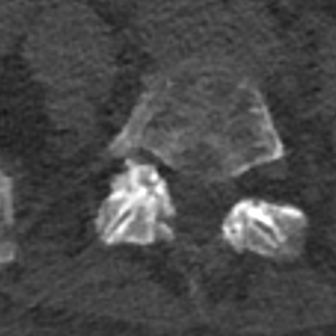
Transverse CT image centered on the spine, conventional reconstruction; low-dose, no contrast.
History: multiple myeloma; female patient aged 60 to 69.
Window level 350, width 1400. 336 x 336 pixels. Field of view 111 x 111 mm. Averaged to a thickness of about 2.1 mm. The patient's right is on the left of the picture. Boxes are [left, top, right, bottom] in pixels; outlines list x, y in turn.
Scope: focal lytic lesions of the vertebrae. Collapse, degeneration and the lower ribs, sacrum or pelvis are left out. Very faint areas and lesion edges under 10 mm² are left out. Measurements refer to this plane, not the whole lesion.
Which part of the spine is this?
Lumbar spine.
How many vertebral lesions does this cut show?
One osteolytic lesion.
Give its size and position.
Osteolytic lesion, 6 by 3 mm, at [232, 130, 250, 139].